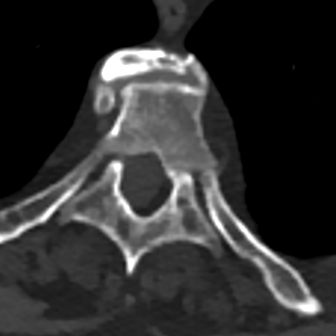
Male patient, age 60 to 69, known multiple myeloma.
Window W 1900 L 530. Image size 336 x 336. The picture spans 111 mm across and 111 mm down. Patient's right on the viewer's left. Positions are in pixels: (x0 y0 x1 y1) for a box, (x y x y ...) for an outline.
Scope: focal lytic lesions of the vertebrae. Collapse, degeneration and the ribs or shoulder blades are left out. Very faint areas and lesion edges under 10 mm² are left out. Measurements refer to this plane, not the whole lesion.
Axial CT of the spine, zoomed in, monoenergetic 40 keV image; non-contrast, dual-layer spectral CT.
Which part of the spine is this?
The slice lies in the thoracic spine.
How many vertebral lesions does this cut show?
Two focal lytic lesions.
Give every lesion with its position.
- 5 mm focal lytic lesion, at (117 220 128 234).
- 4 mm focal lytic lesion, at (183 217 193 229).